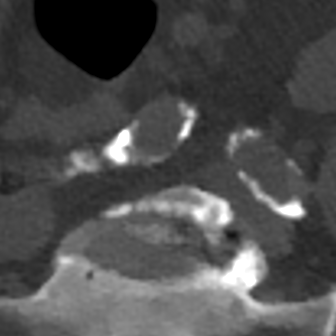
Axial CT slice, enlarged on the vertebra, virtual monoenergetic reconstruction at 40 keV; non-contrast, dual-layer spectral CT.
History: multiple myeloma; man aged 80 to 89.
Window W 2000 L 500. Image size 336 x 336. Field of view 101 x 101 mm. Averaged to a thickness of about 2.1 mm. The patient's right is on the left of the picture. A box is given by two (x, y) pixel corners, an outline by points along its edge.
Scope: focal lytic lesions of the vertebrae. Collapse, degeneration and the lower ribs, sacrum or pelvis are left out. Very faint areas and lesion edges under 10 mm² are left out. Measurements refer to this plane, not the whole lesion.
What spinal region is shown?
Lumbar spine.
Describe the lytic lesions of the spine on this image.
No focal lytic lesion is marked on this image.